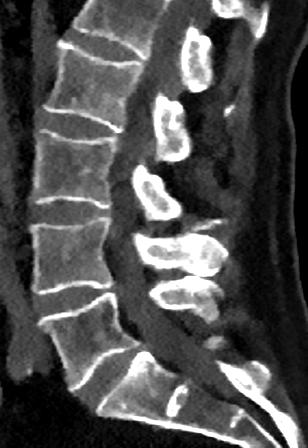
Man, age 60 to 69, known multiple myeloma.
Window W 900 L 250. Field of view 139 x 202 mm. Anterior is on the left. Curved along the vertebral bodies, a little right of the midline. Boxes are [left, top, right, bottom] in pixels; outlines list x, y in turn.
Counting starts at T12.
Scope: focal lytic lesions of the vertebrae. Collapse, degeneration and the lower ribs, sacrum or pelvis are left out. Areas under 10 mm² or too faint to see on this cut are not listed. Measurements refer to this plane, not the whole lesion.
Sagittal CT reformat of the spine, virtual monoenergetic reconstruction at 40 keV; unenhanced low-dose dual-energy scan.
The image shows T12 to L5.
Vertebrae:
T12: [211, 0, 266, 37]
L1: [73, 0, 231, 110]
L2: [44, 41, 190, 161]
L3: [31, 129, 207, 228]
L4: [31, 218, 227, 293]
L5: [39, 277, 221, 390]
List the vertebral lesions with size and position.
Partly shown focal osteolytic lesion, outline [96, 0, 162, 0, 162, 10, 157, 14, 157, 23, 148, 29, 144, 40, 136, 35, 125, 34, 120, 37, 113, 33, 106, 18, 101, 28, 89, 30, 85, 27, 87, 12, 95, 6].
In all, one focal osteolytic lesion on this image.